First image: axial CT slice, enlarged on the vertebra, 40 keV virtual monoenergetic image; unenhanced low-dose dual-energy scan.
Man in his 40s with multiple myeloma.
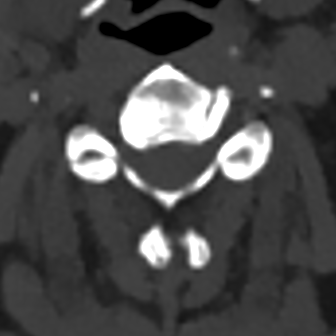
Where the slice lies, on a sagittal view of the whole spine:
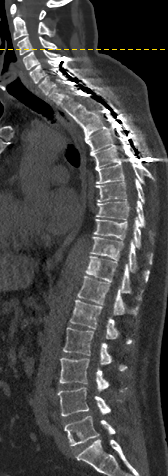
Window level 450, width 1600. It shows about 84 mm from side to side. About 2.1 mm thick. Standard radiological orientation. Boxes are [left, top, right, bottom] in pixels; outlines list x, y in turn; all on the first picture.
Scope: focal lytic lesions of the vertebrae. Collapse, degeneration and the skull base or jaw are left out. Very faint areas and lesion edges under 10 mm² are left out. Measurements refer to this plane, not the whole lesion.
The slice cuts parts of C3 and C4.
Spine lesions on this image:
No lytic lesion is recorded on this cut.